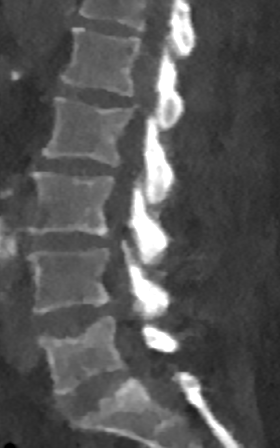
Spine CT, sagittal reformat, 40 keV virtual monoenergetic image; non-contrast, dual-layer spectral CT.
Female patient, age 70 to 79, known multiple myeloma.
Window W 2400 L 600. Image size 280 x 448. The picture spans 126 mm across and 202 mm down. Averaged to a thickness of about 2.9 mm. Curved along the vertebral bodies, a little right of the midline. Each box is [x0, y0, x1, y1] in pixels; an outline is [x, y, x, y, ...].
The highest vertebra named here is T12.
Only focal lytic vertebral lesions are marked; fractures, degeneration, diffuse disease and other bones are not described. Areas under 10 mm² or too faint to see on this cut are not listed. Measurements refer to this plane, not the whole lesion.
Vertebrae in view: T12 to L5.
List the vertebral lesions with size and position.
[{"label": "osteolytic lesion", "size": "10 x 5 mm", "location": "[36, 208, 49, 228]"}]